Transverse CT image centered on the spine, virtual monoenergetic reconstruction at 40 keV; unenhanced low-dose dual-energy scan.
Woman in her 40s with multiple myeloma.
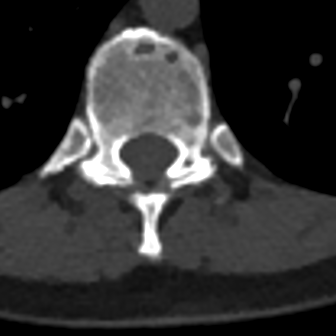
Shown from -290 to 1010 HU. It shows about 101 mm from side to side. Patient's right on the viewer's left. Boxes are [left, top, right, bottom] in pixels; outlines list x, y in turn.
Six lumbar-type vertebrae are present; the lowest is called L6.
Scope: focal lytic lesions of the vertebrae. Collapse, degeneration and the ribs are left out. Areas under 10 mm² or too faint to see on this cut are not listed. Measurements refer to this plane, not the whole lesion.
The slice lies in the thoracic spine.
The slice cuts parts of T10 and T11.
Vertebra: [83, 28, 209, 177].
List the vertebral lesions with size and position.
Focal lytic lesion, 6 by 3 mm, at [136, 44, 154, 53]. Focal lytic lesion, 4 by 4 mm, at [188, 113, 200, 125].
Total: two focal lytic lesions.